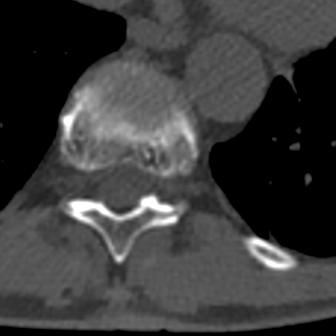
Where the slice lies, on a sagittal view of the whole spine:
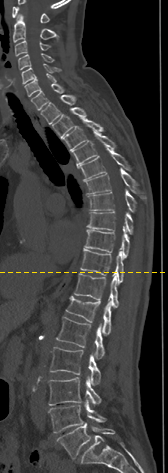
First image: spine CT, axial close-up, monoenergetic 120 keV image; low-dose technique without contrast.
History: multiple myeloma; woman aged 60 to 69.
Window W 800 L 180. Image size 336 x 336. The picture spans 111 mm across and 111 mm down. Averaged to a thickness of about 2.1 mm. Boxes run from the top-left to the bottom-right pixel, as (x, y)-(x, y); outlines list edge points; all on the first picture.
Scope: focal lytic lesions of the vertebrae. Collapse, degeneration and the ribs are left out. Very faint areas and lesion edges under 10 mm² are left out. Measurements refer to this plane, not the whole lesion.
The slice passes through T10.
Lesions:
9 x 6 mm focal osteolytic lesion, at (141, 149)-(167, 166).
Total: one focal osteolytic lesion.